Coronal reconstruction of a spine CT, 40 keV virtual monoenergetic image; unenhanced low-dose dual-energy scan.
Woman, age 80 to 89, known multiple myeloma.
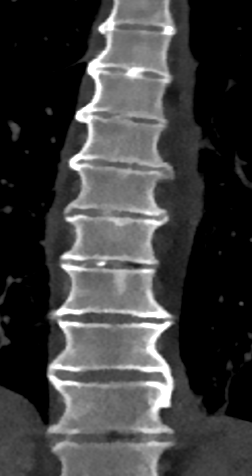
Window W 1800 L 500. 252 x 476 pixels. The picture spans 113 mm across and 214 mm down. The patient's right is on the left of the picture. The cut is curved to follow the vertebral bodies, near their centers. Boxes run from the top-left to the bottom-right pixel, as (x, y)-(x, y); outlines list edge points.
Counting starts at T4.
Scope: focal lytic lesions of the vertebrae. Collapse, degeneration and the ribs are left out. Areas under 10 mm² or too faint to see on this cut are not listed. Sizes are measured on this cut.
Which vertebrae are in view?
Levels shown: T4 to L1.
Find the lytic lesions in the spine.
No lytic lesion is recorded on this cut.